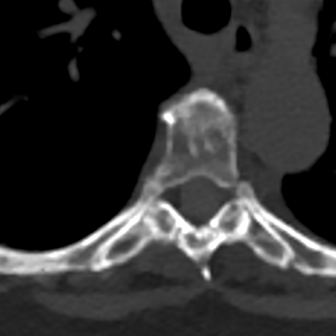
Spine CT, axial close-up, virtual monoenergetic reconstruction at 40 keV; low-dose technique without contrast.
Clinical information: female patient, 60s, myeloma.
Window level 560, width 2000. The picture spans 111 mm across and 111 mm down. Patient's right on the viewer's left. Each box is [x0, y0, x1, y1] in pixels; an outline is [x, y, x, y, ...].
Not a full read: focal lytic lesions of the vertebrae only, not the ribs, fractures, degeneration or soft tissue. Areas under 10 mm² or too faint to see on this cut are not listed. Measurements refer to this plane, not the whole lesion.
The slice lies in the thoracic spine.
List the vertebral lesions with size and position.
[{"label": "osteolytic lesion", "size": "0.7 x 0.4 cm", "location": "[175, 135, 188, 154]"}]